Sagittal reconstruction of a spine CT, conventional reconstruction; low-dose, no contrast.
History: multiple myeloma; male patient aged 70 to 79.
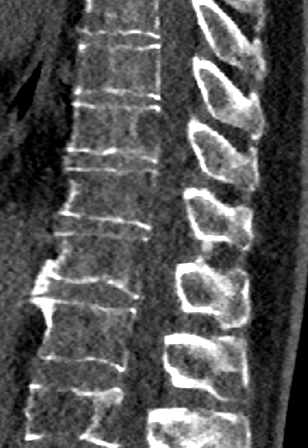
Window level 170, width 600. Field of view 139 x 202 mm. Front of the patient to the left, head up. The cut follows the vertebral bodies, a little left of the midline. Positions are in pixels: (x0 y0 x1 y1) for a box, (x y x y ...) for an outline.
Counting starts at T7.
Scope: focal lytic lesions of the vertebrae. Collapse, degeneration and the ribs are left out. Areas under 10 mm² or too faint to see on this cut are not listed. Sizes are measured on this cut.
Levels shown: T7 to L2.
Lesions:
Focal osteolytic lesion, partly shown, at (89 0 109 25); mean about 40 HU. 2.0 x 1.2 cm focal osteolytic lesion, at (82 49 107 90); mean about 50 HU. 0.5 x 0.2 cm focal osteolytic lesion, at (80 109 85 120). 1.6 x 1.0 cm focal osteolytic lesion, at (136 113 157 148); mean about 30 HU. Focal osteolytic lesion, 1.7 x 1.2 cm, outline (72 172 89 172 90 178 100 184 94 192 94 201 89 201 83 205 78 204 78 196 82 194 84 189 84 181 73 177 71 175); mean about 20 HU. Focal osteolytic lesion, 1.2 x 0.8 cm, at (93 252 114 273); mean about 20 HU. 1.2 x 1.0 cm focal osteolytic lesion, at (215 373 242 394); mean about 60 HU. 3.0 x 2.1 cm focal osteolytic lesion, in 2 parts (size of the first), outline (50 389 71 391 76 396 87 397 92 401 90 422 81 433 68 436 62 432 32 430 34 423 30 410 34 404 34 394 37 392 41 395) and (98 406 118 440); mean about 20 HU.
Summary: eight focal osteolytic lesions.